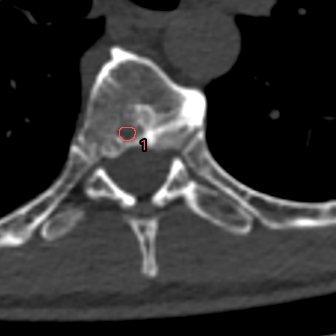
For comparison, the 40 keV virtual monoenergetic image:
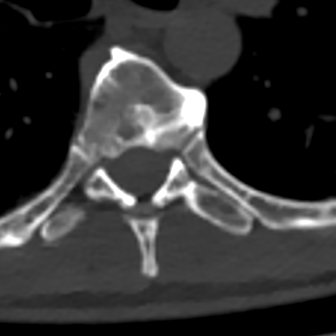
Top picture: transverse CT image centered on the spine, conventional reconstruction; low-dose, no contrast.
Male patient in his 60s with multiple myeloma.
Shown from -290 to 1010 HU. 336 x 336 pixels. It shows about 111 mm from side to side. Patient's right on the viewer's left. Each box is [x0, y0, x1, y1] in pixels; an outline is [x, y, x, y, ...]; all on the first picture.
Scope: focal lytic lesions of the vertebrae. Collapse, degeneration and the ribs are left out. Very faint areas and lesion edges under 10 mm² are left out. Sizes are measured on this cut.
Thoracic spine.
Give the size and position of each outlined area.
1. Focal osteolytic lesion, 5 by 4 mm, at [120, 128, 134, 139].